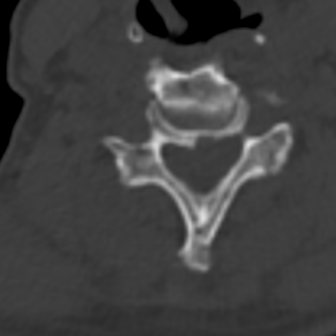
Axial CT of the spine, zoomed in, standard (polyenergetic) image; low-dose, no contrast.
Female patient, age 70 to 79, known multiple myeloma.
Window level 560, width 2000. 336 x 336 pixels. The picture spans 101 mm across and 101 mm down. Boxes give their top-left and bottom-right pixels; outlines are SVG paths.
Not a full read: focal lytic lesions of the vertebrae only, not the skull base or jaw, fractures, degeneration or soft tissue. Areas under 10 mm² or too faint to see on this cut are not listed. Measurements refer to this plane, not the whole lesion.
The slice lies in the cervical spine.
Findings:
No lytic lesion is recorded on this cut.